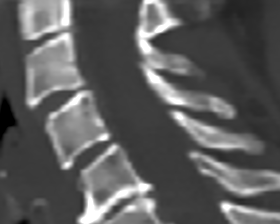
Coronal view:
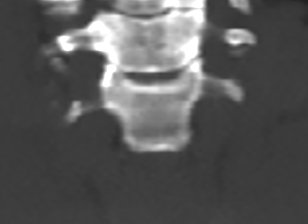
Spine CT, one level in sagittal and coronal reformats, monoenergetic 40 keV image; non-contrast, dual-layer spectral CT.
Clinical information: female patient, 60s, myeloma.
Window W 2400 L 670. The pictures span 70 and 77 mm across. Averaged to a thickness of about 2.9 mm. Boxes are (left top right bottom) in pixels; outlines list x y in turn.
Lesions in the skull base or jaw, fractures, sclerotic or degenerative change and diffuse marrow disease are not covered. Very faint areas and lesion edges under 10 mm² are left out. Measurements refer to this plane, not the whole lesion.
Region: cervical spine.
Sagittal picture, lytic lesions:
No lytic lesion was outlined on this cut.
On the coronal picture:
No focal lytic lesion is marked on this image.